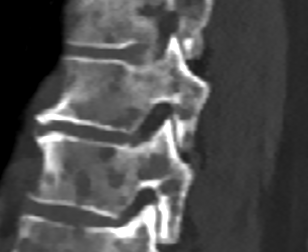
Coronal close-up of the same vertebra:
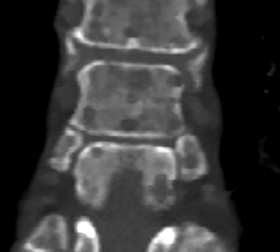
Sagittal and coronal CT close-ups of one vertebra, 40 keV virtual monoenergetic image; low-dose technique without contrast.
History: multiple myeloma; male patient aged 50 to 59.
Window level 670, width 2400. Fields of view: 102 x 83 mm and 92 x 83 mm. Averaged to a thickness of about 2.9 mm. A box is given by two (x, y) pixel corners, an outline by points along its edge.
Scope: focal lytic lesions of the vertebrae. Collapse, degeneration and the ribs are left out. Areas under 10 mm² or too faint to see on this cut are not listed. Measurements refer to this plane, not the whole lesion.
The pictures show the thoracic spine.
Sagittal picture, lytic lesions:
Focal lytic lesion, 11 x 6 mm, outline (128, 107) (138, 110) (137, 117) (130, 126) (109, 124) (112, 120) (124, 118) (128, 113). Focal lytic lesion, 14 x 6 mm, outline (68, 160) (77, 162) (78, 168) (84, 171) (90, 181) (90, 192) (85, 199) (76, 193) (76, 174) (65, 170) (64, 163). 6 x 5 mm focal lytic lesion, at (99, 147)-(113, 163). 6 x 5 mm focal lytic lesion, at (108, 171)-(122, 187).
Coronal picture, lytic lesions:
12 x 4 mm focal lytic lesion, seen as 2 separate areas, of which the first was measured, (90, 4)-(103, 39) and (125, 27)-(136, 37). 6 x 3 mm focal lytic lesion, at (84, 107)-(94, 126). Focal lytic lesion, 10 x 6 mm, seen as 2 separate areas, of which the first was measured, (126, 70)-(153, 89) and (172, 76)-(183, 86). Focal lytic lesion, 7 x 6 mm, at (152, 178)-(171, 198).
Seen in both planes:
Sagittal (109, 107)-(138, 126) matches coronal (84, 107)-(94, 126); AP 10 mm, transverse 3 mm, craniocaudal 6 mm.